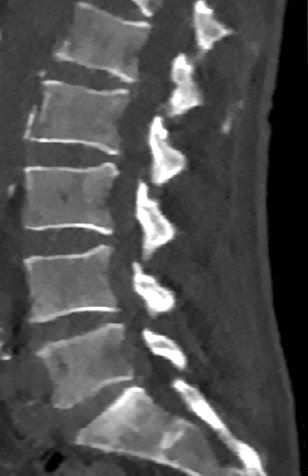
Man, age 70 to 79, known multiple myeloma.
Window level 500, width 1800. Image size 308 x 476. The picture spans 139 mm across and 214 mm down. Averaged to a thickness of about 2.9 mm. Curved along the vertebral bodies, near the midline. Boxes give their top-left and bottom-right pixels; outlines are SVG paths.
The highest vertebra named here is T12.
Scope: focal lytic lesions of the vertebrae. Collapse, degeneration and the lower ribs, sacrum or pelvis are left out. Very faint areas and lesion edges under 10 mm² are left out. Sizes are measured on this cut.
Sagittal CT reformat of the spine, virtual monoenergetic reconstruction at 40 keV; low-dose technique without contrast.
The image shows T12 to L5.
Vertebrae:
T12: x1=133 y1=0 x2=226 y2=52
L1: x1=56 y1=3 x2=226 y2=129
L2: x1=24 y1=80 x2=185 y2=183
L3: x1=26 y1=164 x2=173 y2=253
L4: x1=25 y1=245 x2=172 y2=321
L5: x1=39 y1=324 x2=185 y2=407
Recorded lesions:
5 mm lytic lesion, at x1=95 y1=33 x2=103 y2=41.
In all, one lytic lesion on this image.